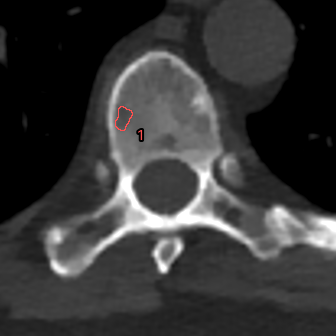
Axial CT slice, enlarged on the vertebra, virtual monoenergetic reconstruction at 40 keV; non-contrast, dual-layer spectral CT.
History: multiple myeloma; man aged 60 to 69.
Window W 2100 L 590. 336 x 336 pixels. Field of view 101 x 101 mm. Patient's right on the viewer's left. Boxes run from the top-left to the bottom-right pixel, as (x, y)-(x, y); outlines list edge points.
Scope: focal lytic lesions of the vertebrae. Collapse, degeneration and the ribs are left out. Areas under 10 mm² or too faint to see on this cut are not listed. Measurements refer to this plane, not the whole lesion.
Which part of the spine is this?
Thoracic spine.
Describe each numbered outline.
1. Focal lytic lesion, 7 by 4 mm, at (116, 107)-(131, 129).